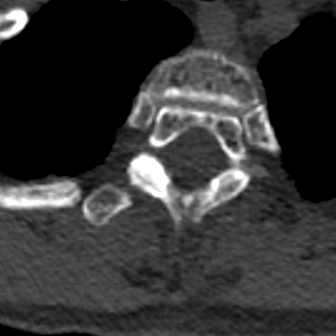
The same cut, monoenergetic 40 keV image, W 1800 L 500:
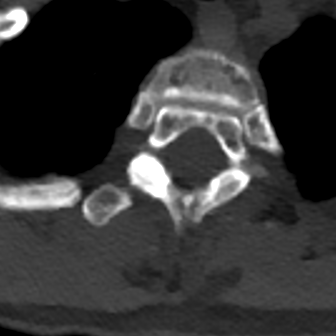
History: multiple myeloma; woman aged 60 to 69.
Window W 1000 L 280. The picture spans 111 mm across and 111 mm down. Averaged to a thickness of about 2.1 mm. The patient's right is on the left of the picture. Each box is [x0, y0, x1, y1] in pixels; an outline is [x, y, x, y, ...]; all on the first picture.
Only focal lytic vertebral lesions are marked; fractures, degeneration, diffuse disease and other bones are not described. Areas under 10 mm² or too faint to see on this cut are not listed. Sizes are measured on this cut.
Top picture: transverse CT image centered on the spine, conventional image; non-contrast, dual-layer spectral CT.
Thoracic spine.
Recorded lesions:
5 mm focal lytic lesion, at [170, 75, 183, 85].
10 mm focal lytic lesion, at [222, 65, 246, 83].
10 mm focal lytic lesion, at [217, 122, 236, 146].